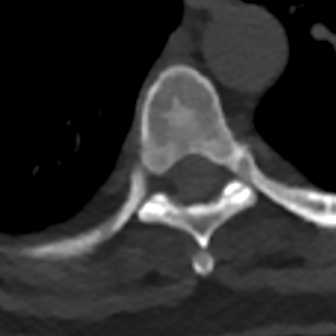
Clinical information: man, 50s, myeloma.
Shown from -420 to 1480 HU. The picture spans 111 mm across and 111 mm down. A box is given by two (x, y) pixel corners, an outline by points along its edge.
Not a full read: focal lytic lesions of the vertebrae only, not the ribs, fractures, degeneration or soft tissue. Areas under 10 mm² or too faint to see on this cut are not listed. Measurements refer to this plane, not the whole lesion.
Transverse CT image centered on the spine, 40 keV virtual monoenergetic image; non-contrast, dual-layer spectral CT.
Thoracic spine.
The slice cuts parts of T5 and T6.
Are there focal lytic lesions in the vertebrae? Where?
No lytic lesion was outlined on this cut.